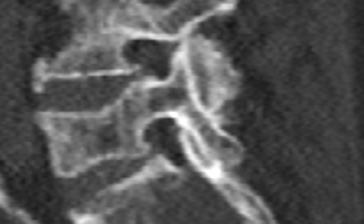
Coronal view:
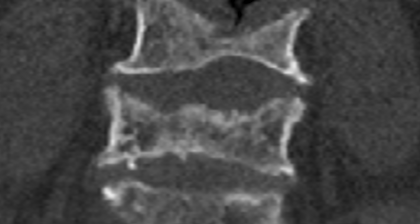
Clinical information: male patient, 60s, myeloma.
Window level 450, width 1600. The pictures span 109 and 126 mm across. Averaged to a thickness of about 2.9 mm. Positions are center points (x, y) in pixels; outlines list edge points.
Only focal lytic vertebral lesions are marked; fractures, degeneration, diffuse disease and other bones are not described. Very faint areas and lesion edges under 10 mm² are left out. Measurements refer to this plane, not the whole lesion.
Sagittal and coronal CT close-ups of one vertebra, conventional image; low-dose, no contrast.
The pictures show the lumbar spine.
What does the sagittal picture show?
9 by 7 mm focal lytic lesion, at center (94, 59).
7 by 5 mm focal lytic lesion, at center (107, 137).
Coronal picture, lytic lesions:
- 13 by 6 mm focal lytic lesion, at center (154, 44); attenuation near 110 HU.
- 8 by 6 mm focal lytic lesion, at center (146, 134).
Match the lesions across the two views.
Sagittal center (94, 59) matches coronal center (154, 44); AP 8 mm, transverse 6 mm, craniocaudal 13 mm.
The lesion at center (107, 137) (sagittal) is the one at center (146, 134) (coronal): 5 mm front to back, 6 mm side to side, 7 mm tall.